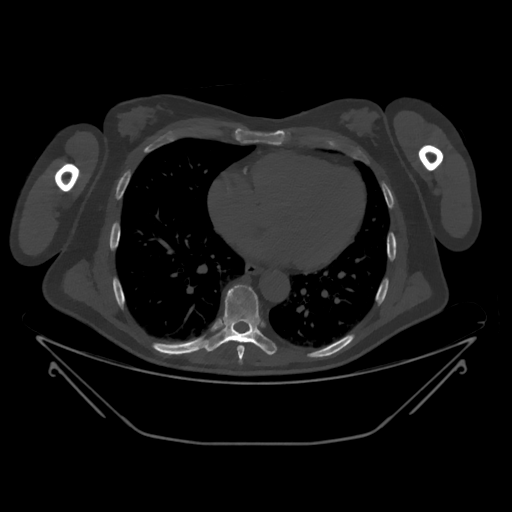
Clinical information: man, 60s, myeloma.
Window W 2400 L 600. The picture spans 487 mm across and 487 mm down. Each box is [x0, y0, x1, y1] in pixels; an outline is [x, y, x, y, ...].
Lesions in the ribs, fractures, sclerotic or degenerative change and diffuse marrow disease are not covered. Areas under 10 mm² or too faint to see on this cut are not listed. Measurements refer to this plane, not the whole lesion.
Axial CT slice of the trunk, 40 keV virtual monoenergetic image; non-contrast, dual-layer spectral CT.
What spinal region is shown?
Thoracic spine.
Vertebra: [206, 285, 275, 353].
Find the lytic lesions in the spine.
No lytic lesion is recorded on this cut.